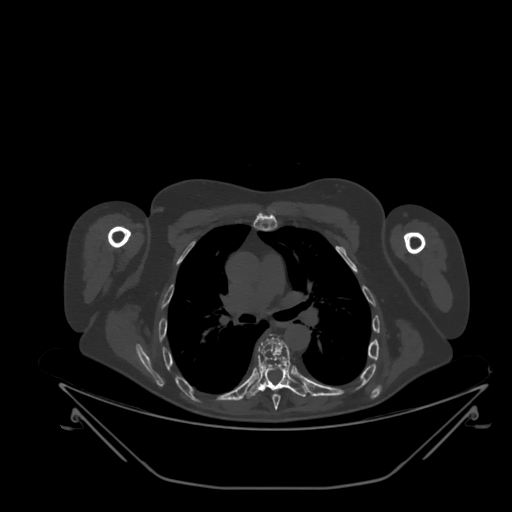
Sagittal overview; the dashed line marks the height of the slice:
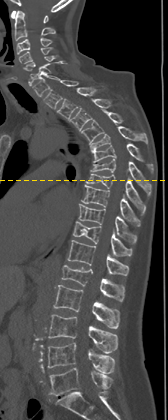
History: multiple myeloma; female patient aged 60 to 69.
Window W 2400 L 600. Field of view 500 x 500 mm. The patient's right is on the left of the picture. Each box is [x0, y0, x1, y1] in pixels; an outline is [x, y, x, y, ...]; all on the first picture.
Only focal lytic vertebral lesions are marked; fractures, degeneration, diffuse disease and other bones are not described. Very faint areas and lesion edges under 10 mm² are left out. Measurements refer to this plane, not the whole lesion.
First image: CT, axial slice, full field of view, virtual monoenergetic reconstruction at 40 keV; low-dose technique without contrast.
Levels in the slice: T7 and T8.
T8 lies at [247, 337, 306, 396].
Lesions:
Focal lytic lesion, 14 by 7 mm, in 4 parts (size of the first), [266, 360, 279, 366], [265, 351, 273, 357], [258, 352, 263, 361] and [265, 344, 270, 349]. Focal lytic lesion, 14 by 10 mm, at [276, 345, 286, 357].
Summary: two focal lytic lesions.